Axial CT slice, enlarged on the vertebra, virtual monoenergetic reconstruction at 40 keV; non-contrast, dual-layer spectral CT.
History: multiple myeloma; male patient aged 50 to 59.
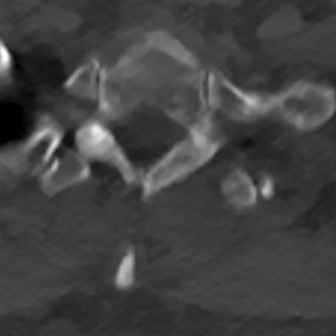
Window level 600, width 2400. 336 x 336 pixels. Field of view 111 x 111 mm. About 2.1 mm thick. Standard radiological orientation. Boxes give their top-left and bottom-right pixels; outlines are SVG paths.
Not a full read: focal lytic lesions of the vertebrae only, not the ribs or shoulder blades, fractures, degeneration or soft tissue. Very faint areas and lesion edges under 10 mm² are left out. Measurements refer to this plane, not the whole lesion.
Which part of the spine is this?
Cervical and thoracic spine.
Levels in the slice: C7, T1 and T2.
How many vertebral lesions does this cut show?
One focal osteolytic lesion.
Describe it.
Focal osteolytic lesion, 17 by 10 mm, outline M162 85L174 87L186 85L192 88L199 101L196 118L192 119L188 115V110L182 106V98L177 93L169 99L177 103V107H165L163 103L153 100V89Z.